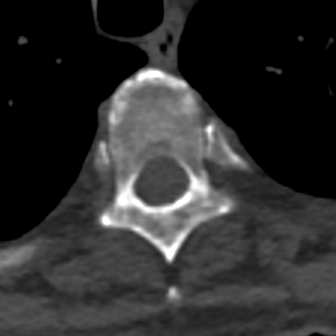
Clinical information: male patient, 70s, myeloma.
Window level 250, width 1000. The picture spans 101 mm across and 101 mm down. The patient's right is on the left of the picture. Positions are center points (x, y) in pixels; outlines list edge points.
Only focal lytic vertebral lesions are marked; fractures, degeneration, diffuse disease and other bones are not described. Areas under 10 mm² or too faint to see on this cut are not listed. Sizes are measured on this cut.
Transverse CT image centered on the spine, conventional image; unenhanced low-dose dual-energy scan.
Region: thoracic spine.
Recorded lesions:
No lytic lesion was outlined on this cut.